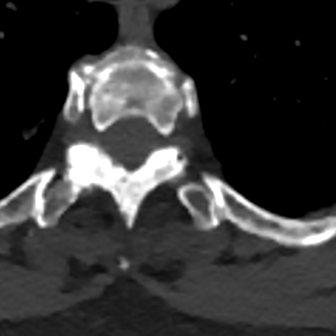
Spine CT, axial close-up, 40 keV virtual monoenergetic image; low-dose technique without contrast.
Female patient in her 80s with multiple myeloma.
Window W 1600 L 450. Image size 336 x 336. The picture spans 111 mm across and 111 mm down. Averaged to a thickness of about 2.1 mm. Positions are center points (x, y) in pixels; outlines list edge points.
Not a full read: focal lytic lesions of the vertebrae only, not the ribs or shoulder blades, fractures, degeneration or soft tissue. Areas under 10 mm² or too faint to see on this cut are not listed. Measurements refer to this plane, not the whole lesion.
Region: thoracic spine.
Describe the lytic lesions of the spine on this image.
No lytic lesion is recorded on this cut.